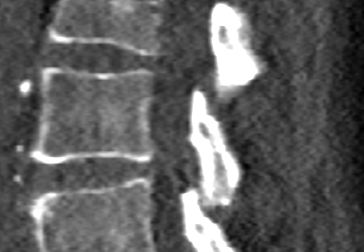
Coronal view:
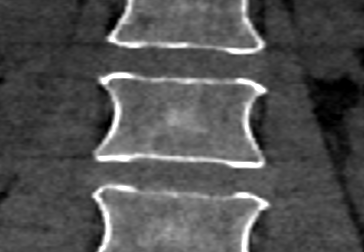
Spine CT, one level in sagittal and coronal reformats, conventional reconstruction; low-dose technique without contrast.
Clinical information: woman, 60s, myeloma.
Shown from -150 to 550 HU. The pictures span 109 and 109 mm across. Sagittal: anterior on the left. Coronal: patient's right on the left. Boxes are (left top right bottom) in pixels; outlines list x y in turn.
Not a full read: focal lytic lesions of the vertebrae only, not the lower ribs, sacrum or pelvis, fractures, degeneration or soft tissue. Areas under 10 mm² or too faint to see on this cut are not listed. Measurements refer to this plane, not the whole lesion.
The pictures show the lumbar spine.
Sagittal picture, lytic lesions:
No lytic lesion is recorded on this cut.
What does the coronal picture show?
No focal lytic lesion is marked on this image.